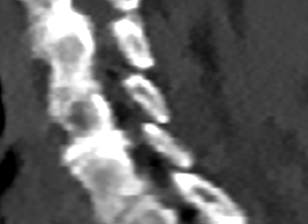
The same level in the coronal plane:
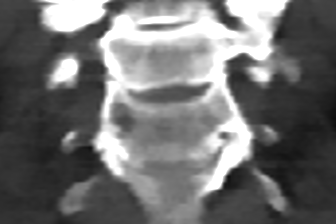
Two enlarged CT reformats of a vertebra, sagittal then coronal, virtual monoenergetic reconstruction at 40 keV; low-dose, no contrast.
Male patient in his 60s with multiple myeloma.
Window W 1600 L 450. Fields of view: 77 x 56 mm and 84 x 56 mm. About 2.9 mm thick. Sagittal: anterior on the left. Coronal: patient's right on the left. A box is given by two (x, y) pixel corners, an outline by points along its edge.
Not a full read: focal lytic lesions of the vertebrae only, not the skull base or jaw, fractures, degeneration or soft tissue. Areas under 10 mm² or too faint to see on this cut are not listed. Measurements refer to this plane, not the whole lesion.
Cervical spine.
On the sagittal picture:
Lytic lesion, 7 mm, at (68, 102)-(88, 129).
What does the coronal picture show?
Lytic lesion, 8 mm, at (113, 103)-(135, 131).
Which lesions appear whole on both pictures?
The lesion at (68, 102)-(88, 129) (sagittal) is the one at (113, 103)-(135, 131) (coronal): 5 mm front to back, 6 mm side to side, 7 mm tall.